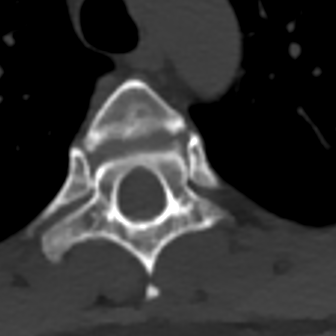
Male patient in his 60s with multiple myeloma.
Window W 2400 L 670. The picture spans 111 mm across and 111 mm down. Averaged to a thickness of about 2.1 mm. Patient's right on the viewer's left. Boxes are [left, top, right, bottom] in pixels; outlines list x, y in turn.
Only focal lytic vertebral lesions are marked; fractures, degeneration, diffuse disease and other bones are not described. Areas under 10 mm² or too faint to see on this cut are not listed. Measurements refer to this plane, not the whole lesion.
Spine CT, axial close-up, monoenergetic 40 keV image; low-dose technique without contrast.
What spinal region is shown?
Thoracic spine.
The slice cuts parts of T4 and T5.
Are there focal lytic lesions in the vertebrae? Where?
No lytic lesion is recorded on this cut.